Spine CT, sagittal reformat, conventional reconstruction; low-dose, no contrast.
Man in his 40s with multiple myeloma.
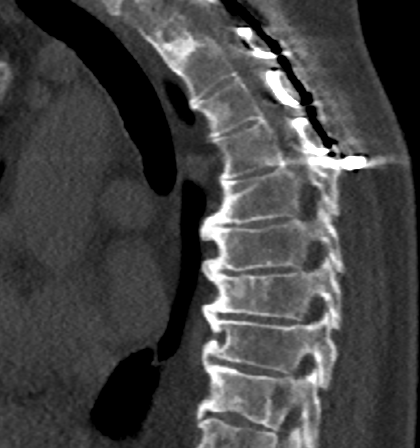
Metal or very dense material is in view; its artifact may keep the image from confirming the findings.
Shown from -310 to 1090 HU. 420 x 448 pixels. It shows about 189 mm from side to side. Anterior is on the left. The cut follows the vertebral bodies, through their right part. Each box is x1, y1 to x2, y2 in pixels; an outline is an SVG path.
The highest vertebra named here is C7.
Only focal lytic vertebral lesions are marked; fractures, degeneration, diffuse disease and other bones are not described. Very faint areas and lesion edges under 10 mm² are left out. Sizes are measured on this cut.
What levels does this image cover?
The image shows C7 to T11.
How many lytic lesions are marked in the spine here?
Two focal lytic lesions.
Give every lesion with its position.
Focal lytic lesion, 0.9 x 0.7 cm, at x1=271 y1=388 x2=285 y2=407.
Focal lytic lesion, partly visible, at x1=217 y1=435 x2=229 y2=447.